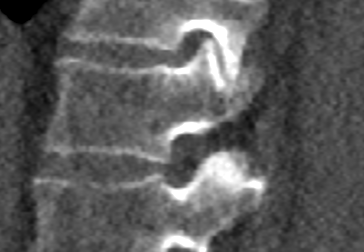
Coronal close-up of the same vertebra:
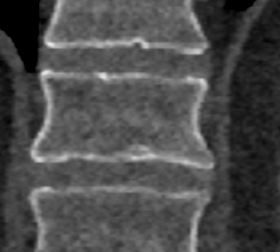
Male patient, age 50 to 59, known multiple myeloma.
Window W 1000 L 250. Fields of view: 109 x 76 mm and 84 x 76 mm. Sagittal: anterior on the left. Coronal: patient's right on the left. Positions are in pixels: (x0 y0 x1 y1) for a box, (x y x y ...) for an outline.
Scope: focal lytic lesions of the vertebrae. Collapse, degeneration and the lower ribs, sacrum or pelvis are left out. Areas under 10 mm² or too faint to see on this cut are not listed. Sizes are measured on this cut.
Sagittal and coronal CT close-ups of one vertebra, conventional reconstruction; unenhanced low-dose dual-energy scan.
Thoracic and lumbar spine.
The pictures are centered on T12. Also in view: T11 and L1.
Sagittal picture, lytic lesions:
Focal lytic lesion, 8 by 5 mm, at (57 190 75 215).
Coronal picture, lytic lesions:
9 by 3 mm focal lytic lesion, at (57 88 85 99).